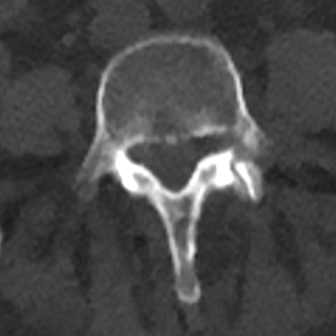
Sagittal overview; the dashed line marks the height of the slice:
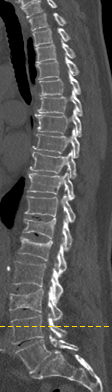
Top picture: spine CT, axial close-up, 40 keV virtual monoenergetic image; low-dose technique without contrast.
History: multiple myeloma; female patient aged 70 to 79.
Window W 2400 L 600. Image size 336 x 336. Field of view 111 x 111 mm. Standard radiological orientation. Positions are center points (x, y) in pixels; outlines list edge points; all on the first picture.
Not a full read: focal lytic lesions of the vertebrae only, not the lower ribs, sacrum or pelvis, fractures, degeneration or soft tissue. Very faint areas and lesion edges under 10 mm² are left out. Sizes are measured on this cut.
Levels in the slice: L4 and L5.
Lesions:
Focal osteolytic lesion, 7 x 4 mm, at center (163, 129).
Summary: one focal osteolytic lesion.